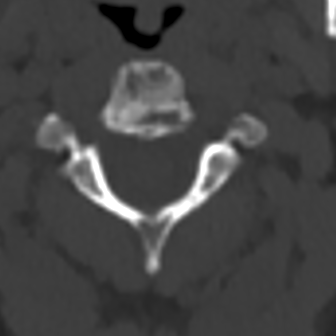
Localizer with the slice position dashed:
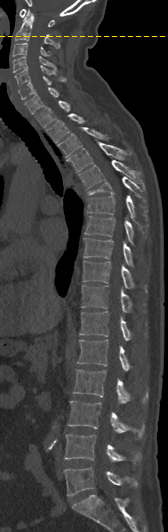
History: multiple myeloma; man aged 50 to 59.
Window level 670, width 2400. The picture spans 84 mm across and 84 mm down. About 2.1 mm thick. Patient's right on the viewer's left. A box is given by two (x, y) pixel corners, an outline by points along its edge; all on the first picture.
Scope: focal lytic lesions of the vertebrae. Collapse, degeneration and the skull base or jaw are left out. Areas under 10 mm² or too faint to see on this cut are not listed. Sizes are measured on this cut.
Top picture: spine CT, axial close-up, monoenergetic 40 keV image; non-contrast, dual-layer spectral CT.
The slice passes through C2.
C2 lies at (36, 59)-(266, 272).
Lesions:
Osteolytic lesion, 6 x 4 mm, at (126, 72)-(140, 96). Osteolytic lesion, 9 x 3 mm, at (142, 113)-(178, 124).
Total: two osteolytic lesions. Largest: 9 x 3 mm.